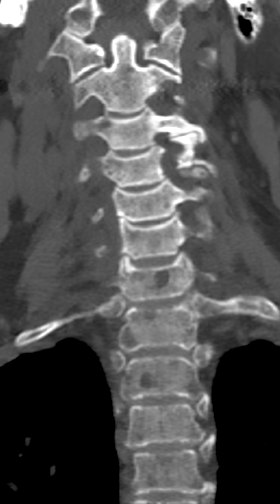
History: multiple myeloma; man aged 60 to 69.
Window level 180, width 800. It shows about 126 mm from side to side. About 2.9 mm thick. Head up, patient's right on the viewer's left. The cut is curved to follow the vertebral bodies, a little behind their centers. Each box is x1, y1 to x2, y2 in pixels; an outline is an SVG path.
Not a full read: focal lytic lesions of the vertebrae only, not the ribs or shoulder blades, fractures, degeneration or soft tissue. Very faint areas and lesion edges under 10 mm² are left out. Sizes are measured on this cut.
Coronal CT reformat of the spine, 120 keV virtual monoenergetic image; unenhanced low-dose dual-energy scan.
The image shows C1 to T5.
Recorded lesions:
7 x 5 mm osteolytic lesion, at x1=97 y1=115 x2=110 y2=129. Osteolytic lesion, 11 x 6 mm, at x1=156 y1=269 x2=173 y2=287. 9 x 4 mm osteolytic lesion, at x1=123 y1=328 x2=133 y2=347. Osteolytic lesion, 6 x 4 mm, at x1=144 y1=310 x2=155 y2=319. 8 x 6 mm osteolytic lesion, seen as 2 separate areas, of which the first was measured, x1=141 y1=373 x2=156 y2=387 and x1=125 y1=375 x2=131 y2=384. 6 x 5 mm osteolytic lesion, at x1=187 y1=381 x2=198 y2=393. 5 x 4 mm osteolytic lesion, at x1=146 y1=476 x2=156 y2=486. 7 x 4 mm osteolytic lesion, at x1=157 y1=455 x2=171 y2=464. 5 x 3 mm osteolytic lesion, at x1=190 y1=481 x2=201 y2=488.
Summary: nine osteolytic lesions. Largest: 11 x 6 mm.